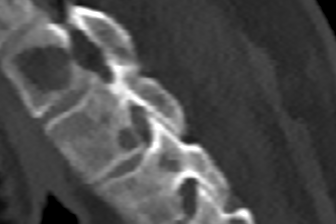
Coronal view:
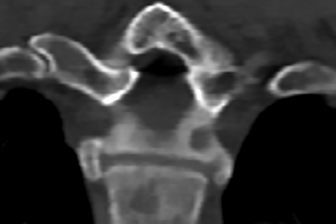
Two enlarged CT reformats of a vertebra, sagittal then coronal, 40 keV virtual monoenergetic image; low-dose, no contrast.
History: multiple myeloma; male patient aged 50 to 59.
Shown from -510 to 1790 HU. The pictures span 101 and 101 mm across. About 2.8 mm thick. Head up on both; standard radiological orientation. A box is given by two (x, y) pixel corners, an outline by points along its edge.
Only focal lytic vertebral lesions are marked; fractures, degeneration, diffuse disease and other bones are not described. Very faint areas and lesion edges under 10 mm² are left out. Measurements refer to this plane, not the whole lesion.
Cervical and thoracic spine.
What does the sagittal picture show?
Focal lytic lesion, 16 mm, at (17, 46)-(69, 93).
Focal lytic lesion, 7 mm, at (119, 130)-(136, 148).
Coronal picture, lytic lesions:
- Focal lytic lesion, 7 mm, at (176, 42)-(196, 55).
- Focal lytic lesion, 7 mm, at (191, 129)-(208, 148).
- Focal lytic lesion, 8 mm, at (214, 72)-(233, 92).
- Focal lytic lesion, 8 mm, at (129, 190)-(153, 213).
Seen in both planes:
The lesion at (119, 130)-(136, 148) (sagittal) is the one at (191, 129)-(208, 148) (coronal).